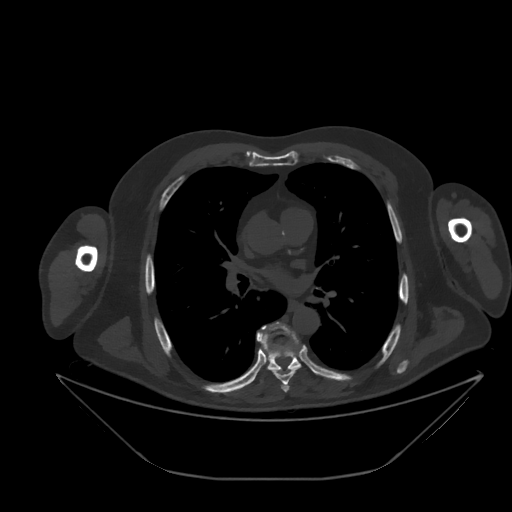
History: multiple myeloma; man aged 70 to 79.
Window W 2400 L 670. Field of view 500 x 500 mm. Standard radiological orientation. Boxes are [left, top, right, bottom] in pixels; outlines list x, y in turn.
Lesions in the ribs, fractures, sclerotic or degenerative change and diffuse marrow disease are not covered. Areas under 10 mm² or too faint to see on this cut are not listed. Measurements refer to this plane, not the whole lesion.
Transverse CT image of the body, monoenergetic 40 keV image; unenhanced low-dose dual-energy scan.
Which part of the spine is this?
Thoracic spine.
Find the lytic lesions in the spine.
No focal lytic lesion is marked on this image.